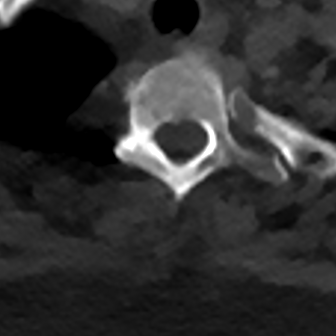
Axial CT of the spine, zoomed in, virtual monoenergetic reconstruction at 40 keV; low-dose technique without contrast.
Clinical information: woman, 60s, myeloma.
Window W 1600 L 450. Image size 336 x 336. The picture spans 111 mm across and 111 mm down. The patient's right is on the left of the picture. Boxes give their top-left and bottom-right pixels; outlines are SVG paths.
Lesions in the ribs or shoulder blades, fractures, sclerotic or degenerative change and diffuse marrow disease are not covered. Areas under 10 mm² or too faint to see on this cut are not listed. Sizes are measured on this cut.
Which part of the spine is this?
Thoracic spine.
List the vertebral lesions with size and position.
No lytic lesion is recorded on this cut.